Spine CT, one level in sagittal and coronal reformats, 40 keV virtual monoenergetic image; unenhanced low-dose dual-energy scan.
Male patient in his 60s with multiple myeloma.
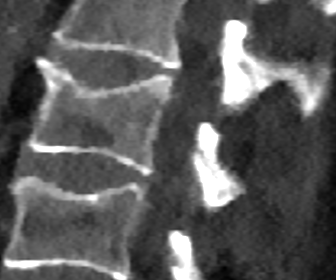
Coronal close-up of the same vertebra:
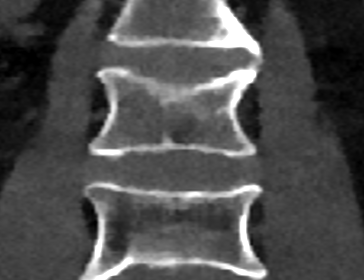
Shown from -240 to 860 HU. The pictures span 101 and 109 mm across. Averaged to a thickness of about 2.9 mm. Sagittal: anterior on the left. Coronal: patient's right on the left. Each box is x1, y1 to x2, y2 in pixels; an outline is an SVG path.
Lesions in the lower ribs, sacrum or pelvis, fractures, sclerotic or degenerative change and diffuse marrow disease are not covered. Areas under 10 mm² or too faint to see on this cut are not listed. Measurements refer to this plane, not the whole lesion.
Region: lumbar spine.
The pictures are centered on L3. Also in view: L2 and L4.
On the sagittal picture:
| Finding | Size | Location |
|---|---|---|
| lytic lesion | 17 x 8 mm | x1=62 y1=114 x2=113 y2=145 |
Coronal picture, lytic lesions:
| Label | Size on this cut | Position |
|---|---|---|
| lytic lesion | 11 x 9 mm | outline M175 113L190 114L194 119V129L203 132V135L187 136L183 142L174 141L170 136L171 132L166 129L171 125L181 124V118L174 116Z |
| lytic lesion | 12 x 7 mm | x1=106 y1=215 x2=130 y2=252 |
| lytic lesion | 18 x 7 mm | x1=176 y1=203 x2=234 y2=226 |
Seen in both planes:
The lesion at x1=62 y1=114 x2=113 y2=145 (sagittal) is the one at x1=166 y1=113 x2=203 y2=142 (coronal): 15 mm front to back, 11 mm side to side, 9 mm tall.